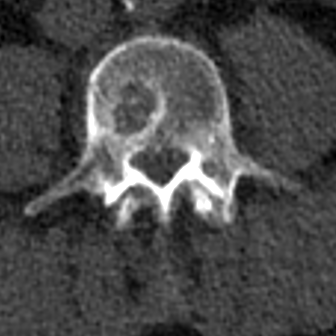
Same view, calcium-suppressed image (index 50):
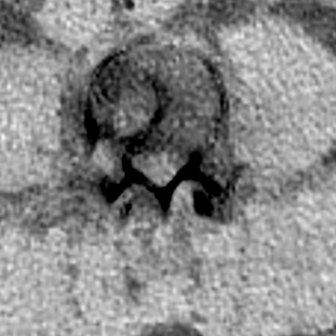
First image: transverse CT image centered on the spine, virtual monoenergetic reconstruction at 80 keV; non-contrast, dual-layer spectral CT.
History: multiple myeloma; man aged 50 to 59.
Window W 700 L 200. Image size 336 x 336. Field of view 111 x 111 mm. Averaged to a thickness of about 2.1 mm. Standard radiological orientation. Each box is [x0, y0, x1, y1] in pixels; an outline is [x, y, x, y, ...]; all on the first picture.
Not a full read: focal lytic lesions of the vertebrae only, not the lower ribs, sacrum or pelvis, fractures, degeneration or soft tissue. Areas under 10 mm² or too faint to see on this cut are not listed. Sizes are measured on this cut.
Lumbar spine.
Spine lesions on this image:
- Focal lytic lesion, 14 x 8 mm, outline [103, 146, 113, 162, 113, 169, 104, 171, 100, 165, 94, 165, 86, 176, 76, 179, 76, 176].